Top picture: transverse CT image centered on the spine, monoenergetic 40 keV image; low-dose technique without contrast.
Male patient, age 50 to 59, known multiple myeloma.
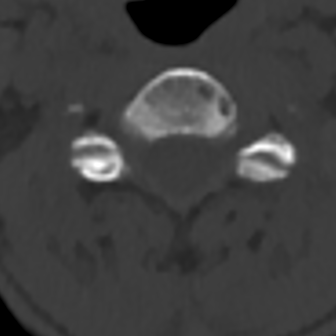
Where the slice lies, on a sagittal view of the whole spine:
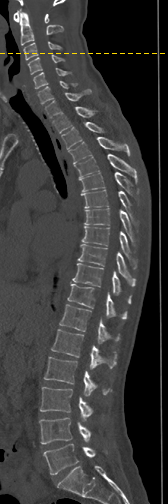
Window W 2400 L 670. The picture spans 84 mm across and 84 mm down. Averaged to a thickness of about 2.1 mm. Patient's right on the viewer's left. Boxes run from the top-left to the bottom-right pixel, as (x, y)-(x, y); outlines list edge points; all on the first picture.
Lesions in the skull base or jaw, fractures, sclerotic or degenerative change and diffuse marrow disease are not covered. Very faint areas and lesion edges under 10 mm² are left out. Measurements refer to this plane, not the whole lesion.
The slice cuts parts of C3 and C4.
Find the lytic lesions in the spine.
No focal lytic lesion is marked on this image.